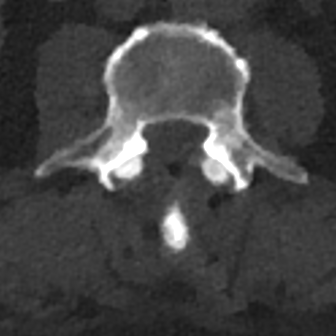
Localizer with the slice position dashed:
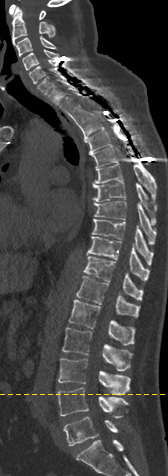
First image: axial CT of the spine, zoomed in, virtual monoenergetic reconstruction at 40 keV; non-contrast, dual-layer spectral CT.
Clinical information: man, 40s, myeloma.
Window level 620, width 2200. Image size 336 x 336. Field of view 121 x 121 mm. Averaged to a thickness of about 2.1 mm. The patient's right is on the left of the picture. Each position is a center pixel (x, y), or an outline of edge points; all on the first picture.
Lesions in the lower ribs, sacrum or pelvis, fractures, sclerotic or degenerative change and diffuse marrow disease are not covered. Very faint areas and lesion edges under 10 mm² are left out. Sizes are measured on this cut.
The slice cuts parts of L3 and L4.
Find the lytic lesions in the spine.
No focal lytic lesion is marked on this image.